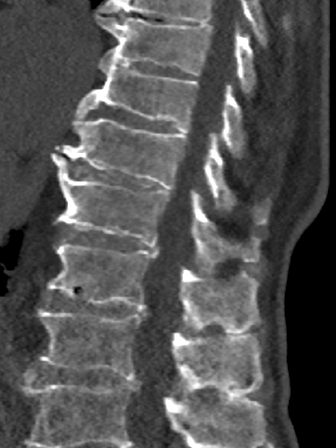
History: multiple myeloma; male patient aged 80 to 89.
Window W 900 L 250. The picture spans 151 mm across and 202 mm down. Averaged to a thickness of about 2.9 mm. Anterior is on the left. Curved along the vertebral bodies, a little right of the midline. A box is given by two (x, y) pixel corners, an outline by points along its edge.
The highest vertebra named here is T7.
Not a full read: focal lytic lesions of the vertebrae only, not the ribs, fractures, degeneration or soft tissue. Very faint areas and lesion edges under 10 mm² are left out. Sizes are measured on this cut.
Spine CT, sagittal reformat, conventional reconstruction; low-dose, no contrast.
The image shows T7 to L2.
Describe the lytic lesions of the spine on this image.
No lytic lesion was outlined on this cut.